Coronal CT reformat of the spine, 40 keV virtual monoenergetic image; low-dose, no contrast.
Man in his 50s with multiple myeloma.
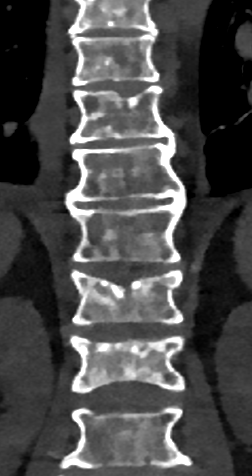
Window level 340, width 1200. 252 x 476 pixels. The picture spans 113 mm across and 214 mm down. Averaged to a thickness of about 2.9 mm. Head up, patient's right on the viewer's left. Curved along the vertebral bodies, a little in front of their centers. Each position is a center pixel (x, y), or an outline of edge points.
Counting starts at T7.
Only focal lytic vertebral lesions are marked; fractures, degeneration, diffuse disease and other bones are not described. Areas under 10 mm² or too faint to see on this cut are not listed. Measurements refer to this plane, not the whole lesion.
The image shows T7 to L2.
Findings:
Lytic lesion, 6 x 4 mm, at center (130, 10). 20 x 12 mm lytic lesion, outline (119, 44) (128, 47) (129, 49) (137, 47) (142, 52) (142, 58) (139, 60) (141, 71) (137, 76) (131, 75) (131, 66) (116, 63) (113, 56) (109, 56) (106, 52) (102, 51) (103, 49). Lytic lesion, 17 x 9 mm, in 3 parts (size of the first), outline (147, 93) (151, 94) (148, 108) (152, 115) (149, 119) (156, 123) (153, 126) (147, 124) (139, 129) (138, 122) (142, 119) (142, 113) (136, 109) (136, 107) (140, 99), outline (108, 114) (111, 117) (115, 115) (122, 117) (126, 128) (121, 132) (117, 131) (113, 128) (115, 122) (111, 120) (106, 125) (94, 124) (90, 131) (87, 130) (94, 121) (100, 117) (105, 117) and center (90, 104). 43 x 20 mm lytic lesion, outline (115, 153) (133, 157) (131, 175) (145, 180) (150, 179) (149, 173) (152, 169) (144, 161) (149, 157) (155, 158) (176, 186) (167, 184) (160, 192) (133, 192) (128, 196) (115, 196) (118, 189) (125, 187) (125, 181) (120, 178) (105, 180) (107, 173) (113, 176) (123, 174) (121, 167) (111, 167) (102, 169) (97, 175) (100, 190) (97, 193) (86, 193) (89, 188) (87, 178) (91, 170) (85, 165) (85, 157) (99, 155) (97, 157) (100, 160) (112, 160). Lytic lesion, 28 x 13 mm, in 4 parts (size of the first), outline (165, 212) (170, 213) (169, 220) (164, 231) (159, 232) (160, 237) (153, 235) (157, 234) (158, 231) (143, 231) (134, 237) (134, 241) (116, 243) (115, 241) (118, 239) (118, 229) (120, 226) (111, 224) (113, 217) (134, 217) (135, 222) (128, 229) (145, 229) (147, 215), outline (94, 213) (101, 214) (101, 222) (105, 225) (101, 235) (101, 244) (107, 248) (107, 255) (103, 255) (102, 251) (96, 245) (92, 245) (87, 238) (87, 222), center (165, 252) and center (87, 251). 7 x 4 mm lytic lesion, at center (101, 287). 10 x 7 mm lytic lesion, at center (158, 294). 5 x 3 mm lytic lesion, at center (167, 376). 25 x 18 mm lytic lesion, in 2 parts (size of the first), outline (82, 415) (87, 415) (90, 418) (92, 422) (90, 428) (95, 431) (99, 431) (100, 427) (111, 419) (119, 418) (123, 422) (123, 425) (118, 428) (118, 432) (111, 436) (113, 442) (104, 442) (101, 445) (108, 448) (114, 458) (105, 464) (99, 462) (100, 457) (93, 455) (90, 450) (91, 448) (87, 446) (87, 427) (85, 420) (81, 417) and center (162, 419).
Summary: nine lytic lesions. Largest: 43 x 20 mm.